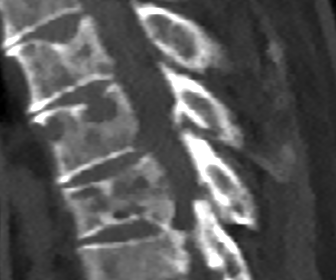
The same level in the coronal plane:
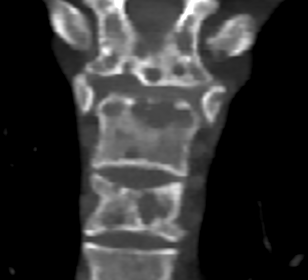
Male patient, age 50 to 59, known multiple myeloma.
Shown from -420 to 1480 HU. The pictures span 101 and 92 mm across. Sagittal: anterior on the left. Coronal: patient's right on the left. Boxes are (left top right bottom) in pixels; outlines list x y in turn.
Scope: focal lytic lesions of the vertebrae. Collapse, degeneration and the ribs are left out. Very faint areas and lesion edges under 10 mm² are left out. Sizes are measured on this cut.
Sagittal and coronal CT close-ups of one vertebra, 40 keV virtual monoenergetic image; unenhanced low-dose dual-energy scan.
The pictures show the thoracic spine.
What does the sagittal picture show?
| Label | Size on this cut | Position |
|---|---|---|
| lytic lesion | 7 mm | seen as 2 separate areas, of which the first was measured, (53 66 73 87) and (78 46 91 57) |
| lytic lesion | 9 mm | seen as 2 separate areas, of which the first was measured, (87 98 116 121) and (45 118 63 139) |
| lytic lesion | 5 mm | (84 128 100 142) |
| lytic lesion | 9 mm | outline (85 188 97 189 99 197 106 205 94 210 91 206 94 198 81 194) |
| lytic lesion | 11 mm | seen as 2 separate areas, of which the first was measured, (113 177 148 195) and (114 201 145 217) |
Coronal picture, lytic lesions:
| Finding | Size | Location |
|---|---|---|
| lytic lesion | 7 mm | seen as 2 separate areas, of which the first was measured, (177 32 189 53) and (105 54 117 67) |
| lytic lesion | 18 mm | (132 102 189 127) |
| lytic lesion | 8 mm | (99 212 124 225) |
| lytic lesion | 10 mm | (138 194 169 223) |
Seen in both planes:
The lesion at (81 188 106 210) (sagittal) is the one at (138 194 169 223) (coronal): 8 mm front to back, 9 mm side to side, 9 mm tall.